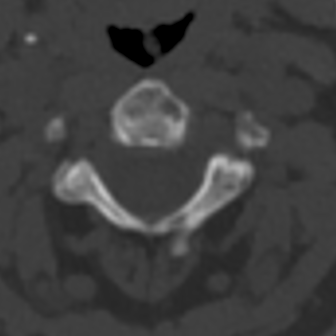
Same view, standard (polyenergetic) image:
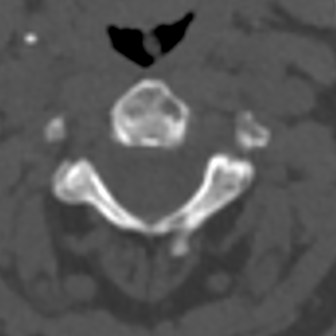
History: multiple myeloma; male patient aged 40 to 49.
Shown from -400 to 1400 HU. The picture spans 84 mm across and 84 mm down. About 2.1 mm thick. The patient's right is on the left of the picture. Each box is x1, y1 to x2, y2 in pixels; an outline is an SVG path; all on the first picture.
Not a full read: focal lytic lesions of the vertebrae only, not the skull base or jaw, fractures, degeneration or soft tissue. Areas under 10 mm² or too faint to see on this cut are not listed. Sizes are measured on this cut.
Top picture: spine CT, axial close-up, virtual monoenergetic reconstruction at 80 keV; low-dose, no contrast.
This is C2.
C2 lies at x1=44 y1=80 x2=270 y2=254.
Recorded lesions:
- Osteolytic lesion, 5 x 3 mm, at x1=165 y1=100 x2=180 y2=118.